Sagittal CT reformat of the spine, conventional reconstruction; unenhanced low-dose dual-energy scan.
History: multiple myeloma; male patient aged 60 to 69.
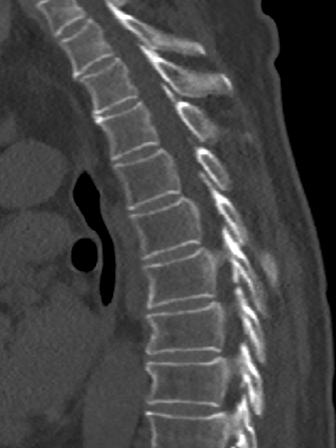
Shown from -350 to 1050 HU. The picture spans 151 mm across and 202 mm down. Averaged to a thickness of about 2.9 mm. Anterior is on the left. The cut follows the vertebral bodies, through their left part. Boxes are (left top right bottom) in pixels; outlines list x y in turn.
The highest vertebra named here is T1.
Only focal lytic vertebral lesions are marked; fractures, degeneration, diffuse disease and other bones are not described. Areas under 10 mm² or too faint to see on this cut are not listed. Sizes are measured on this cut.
The image shows T1 to T10.
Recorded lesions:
Lytic lesion, 5 by 4 mm, at (168 335 176 344).
Lytic lesion, partly visible, at (159 439 166 447).